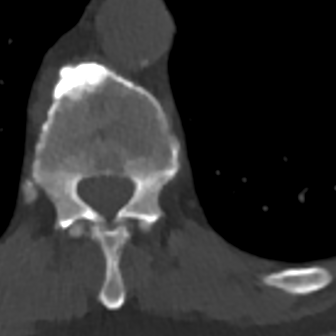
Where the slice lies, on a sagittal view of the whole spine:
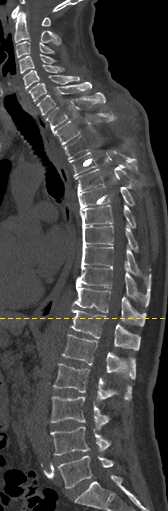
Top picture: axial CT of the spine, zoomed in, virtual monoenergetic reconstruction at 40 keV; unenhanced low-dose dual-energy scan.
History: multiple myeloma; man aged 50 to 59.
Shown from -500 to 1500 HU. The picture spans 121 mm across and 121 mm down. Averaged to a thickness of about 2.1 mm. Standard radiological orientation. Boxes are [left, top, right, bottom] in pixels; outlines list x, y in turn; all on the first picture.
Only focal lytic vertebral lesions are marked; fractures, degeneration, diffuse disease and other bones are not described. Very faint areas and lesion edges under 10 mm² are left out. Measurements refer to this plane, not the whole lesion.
The slice cuts parts of T11 and T12.
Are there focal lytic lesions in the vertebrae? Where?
No focal lytic lesion is marked on this image.